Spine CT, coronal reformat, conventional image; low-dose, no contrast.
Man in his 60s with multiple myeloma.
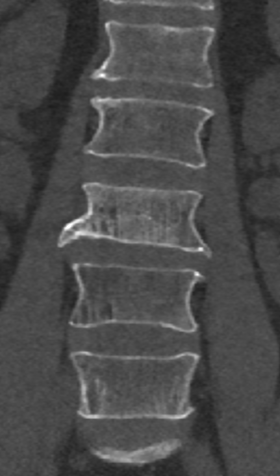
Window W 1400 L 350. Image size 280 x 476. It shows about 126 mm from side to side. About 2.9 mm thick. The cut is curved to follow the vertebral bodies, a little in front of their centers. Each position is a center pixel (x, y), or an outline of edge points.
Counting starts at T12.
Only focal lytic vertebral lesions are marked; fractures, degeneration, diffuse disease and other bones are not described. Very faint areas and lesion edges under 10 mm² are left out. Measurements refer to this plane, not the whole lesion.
Levels shown: T12 to L5.
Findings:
Focal lytic lesion, 5 mm, at center (105, 310). 10 mm focal lytic lesion, at center (92, 401).
Total: two focal lytic lesions. Largest: 10 mm.